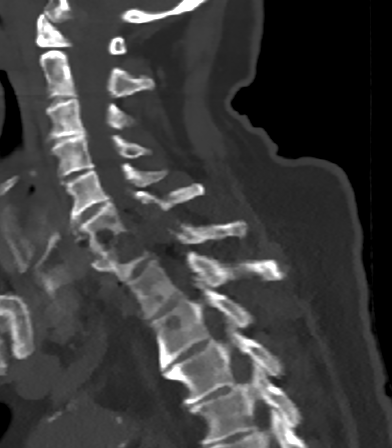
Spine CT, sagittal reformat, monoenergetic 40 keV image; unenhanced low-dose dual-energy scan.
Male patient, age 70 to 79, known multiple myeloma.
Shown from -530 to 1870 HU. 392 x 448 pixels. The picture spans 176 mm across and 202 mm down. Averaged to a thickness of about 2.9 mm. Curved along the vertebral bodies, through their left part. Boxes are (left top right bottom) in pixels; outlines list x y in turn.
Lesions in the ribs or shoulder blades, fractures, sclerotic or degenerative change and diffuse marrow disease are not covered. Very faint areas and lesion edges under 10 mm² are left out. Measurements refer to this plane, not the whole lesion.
Vertebrae in view: C1 to T5.
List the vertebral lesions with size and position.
[{"label": "lytic lesion", "size": "5 mm", "location": "(105 217 115 222)"},
{"label": "lytic lesion", "size": "23 mm", "location": "(96 229 142 263)"},
{"label": "lytic lesion", "size": "7 mm", "location": "(166 316 180 329)"},
{"label": "lytic lesion", "size": "6 mm", "location": "(246 420 258 425)"}]